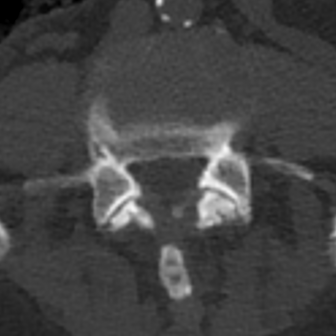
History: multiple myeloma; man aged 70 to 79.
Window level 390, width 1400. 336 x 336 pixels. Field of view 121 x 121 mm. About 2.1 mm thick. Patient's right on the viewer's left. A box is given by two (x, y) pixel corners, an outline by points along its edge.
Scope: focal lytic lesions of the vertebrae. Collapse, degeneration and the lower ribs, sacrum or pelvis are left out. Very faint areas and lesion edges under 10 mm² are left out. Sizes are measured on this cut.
Transverse CT image centered on the spine, virtual monoenergetic reconstruction at 80 keV; low-dose technique without contrast.
Region: lumbar spine.
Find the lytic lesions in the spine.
No lytic lesion was outlined on this cut.